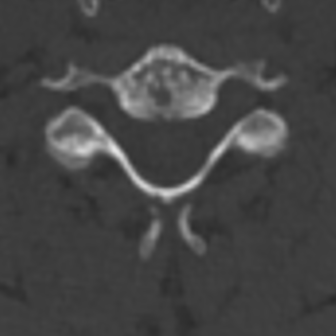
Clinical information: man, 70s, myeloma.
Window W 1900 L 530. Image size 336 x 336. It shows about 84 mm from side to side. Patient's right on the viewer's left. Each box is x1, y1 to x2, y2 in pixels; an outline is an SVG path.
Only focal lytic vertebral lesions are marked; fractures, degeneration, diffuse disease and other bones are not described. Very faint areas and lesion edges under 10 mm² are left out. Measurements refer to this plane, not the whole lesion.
Axial CT of the spine, zoomed in, conventional image; unenhanced low-dose dual-energy scan.
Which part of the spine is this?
The slice lies in the cervical spine.
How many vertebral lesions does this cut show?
One focal lytic lesion.
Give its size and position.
5 x 4 mm focal lytic lesion, at x1=152 y1=88 x2=170 y2=105.